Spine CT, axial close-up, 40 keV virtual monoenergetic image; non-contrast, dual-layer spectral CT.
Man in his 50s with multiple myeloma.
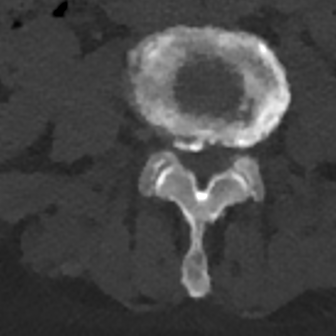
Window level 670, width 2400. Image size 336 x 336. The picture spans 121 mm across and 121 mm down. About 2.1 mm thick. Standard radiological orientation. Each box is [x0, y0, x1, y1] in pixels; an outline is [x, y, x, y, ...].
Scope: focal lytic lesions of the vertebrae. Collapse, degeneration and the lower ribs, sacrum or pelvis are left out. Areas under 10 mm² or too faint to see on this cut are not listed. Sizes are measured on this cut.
Region: lumbar spine.
The slice cuts parts of L3 and L4.
Vertebra: [130, 27, 290, 296].
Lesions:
No lytic lesion is recorded on this cut.